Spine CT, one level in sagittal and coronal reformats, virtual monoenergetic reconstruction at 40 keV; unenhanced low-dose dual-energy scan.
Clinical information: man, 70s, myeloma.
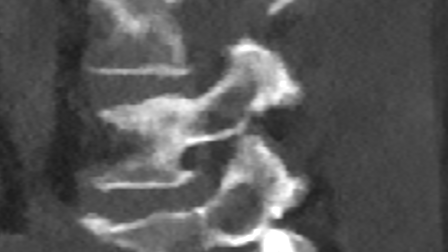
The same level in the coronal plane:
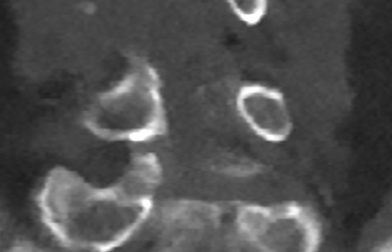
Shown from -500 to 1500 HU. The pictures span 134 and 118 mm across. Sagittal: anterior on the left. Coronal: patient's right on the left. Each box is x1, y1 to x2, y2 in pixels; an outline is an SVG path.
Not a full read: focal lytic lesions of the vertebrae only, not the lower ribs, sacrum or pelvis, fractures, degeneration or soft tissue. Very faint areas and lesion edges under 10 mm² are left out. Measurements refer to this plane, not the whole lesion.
Lumbar spine.
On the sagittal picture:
[{"label": "focal lytic lesion", "size": "partly shown", "location": "x1=172 y1=0 x2=201 y2=28"},
{"label": "focal lytic lesion", "size": "9 x 6 mm", "location": "x1=205 y1=112 x2=232 y2=132"},
{"label": "focal lytic lesion", "size": "partly shown", "location": "x1=169 y1=235 x2=200 y2=251"}]
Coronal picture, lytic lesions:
[{"label": "focal lytic lesion", "size": "14 x 6 mm", "location": "x1=97 y1=111 x2=142 y2=130"}]
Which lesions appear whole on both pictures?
Sagittal x1=205 y1=112 x2=232 y2=132 matches coronal x1=97 y1=111 x2=142 y2=130.